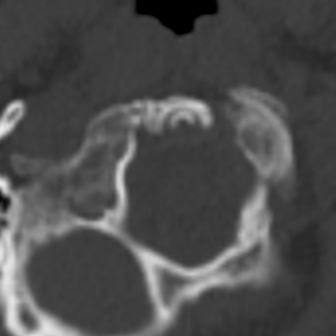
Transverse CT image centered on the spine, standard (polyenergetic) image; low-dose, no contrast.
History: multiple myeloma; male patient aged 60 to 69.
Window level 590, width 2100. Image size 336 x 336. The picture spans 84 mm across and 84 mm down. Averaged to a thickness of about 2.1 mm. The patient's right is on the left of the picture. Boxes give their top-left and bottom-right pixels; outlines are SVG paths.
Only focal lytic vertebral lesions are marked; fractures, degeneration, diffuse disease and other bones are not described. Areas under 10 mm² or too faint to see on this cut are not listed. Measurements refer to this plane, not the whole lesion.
Level: C1.
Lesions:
No lytic lesion is recorded on this cut.